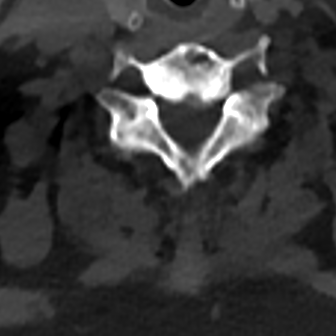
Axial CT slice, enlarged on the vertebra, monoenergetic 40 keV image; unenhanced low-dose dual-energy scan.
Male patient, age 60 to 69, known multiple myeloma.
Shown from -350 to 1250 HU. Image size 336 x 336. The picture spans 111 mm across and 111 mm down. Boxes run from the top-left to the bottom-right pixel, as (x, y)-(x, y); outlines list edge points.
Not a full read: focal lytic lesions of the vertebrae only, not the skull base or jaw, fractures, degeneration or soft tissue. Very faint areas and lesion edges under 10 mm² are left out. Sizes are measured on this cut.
Region: cervical spine.
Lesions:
[{"label": "lytic lesion", "size": "10 mm", "location": "(185, 52)-(213, 65)"}]